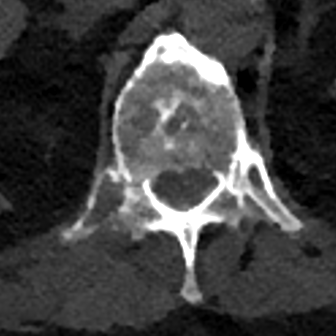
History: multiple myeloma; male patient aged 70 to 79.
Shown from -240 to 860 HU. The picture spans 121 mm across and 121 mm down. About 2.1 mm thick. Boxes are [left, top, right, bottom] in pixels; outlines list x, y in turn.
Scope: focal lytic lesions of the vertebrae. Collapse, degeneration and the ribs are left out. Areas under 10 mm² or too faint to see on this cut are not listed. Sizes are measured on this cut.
Axial CT slice, enlarged on the vertebra, virtual monoenergetic reconstruction at 40 keV; unenhanced low-dose dual-energy scan.
The slice lies in the thoracic spine.
Spine lesions on this image:
| Finding | Size | Location |
|---|---|---|
| osteolytic lesion | 12 mm | [132, 109, 160, 137] |
| osteolytic lesion | 12 mm | [167, 109, 197, 132] |